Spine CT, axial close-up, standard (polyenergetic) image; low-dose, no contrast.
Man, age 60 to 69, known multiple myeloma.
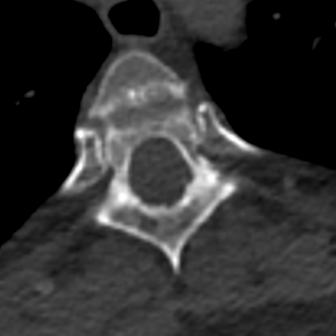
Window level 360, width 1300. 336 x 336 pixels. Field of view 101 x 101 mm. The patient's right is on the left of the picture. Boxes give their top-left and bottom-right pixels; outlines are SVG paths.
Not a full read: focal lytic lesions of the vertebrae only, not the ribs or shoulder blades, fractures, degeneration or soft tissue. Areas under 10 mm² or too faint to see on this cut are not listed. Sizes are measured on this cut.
The slice lies in the thoracic spine.
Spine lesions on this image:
No lytic lesion was outlined on this cut.